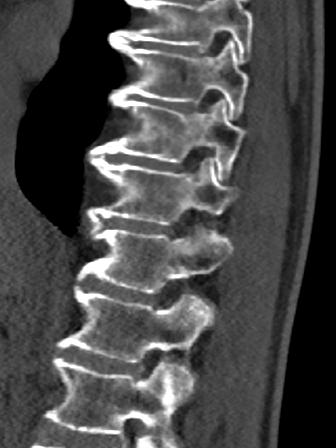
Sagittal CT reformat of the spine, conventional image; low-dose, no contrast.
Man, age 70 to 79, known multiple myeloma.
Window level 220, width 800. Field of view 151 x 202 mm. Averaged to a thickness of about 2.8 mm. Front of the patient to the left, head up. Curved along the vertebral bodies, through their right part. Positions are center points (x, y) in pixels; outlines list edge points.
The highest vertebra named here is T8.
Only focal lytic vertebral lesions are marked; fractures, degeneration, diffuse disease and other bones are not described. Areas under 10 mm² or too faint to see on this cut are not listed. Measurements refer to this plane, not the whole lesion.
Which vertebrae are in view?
Vertebrae in view: T8 to L3.
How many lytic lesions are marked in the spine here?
No lytic lesion is recorded on this cut.